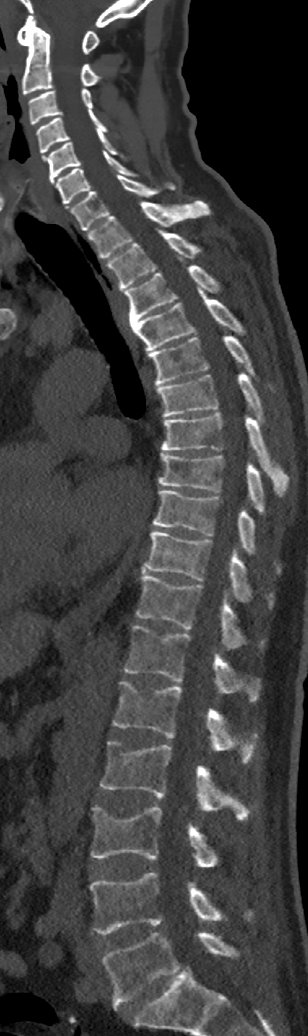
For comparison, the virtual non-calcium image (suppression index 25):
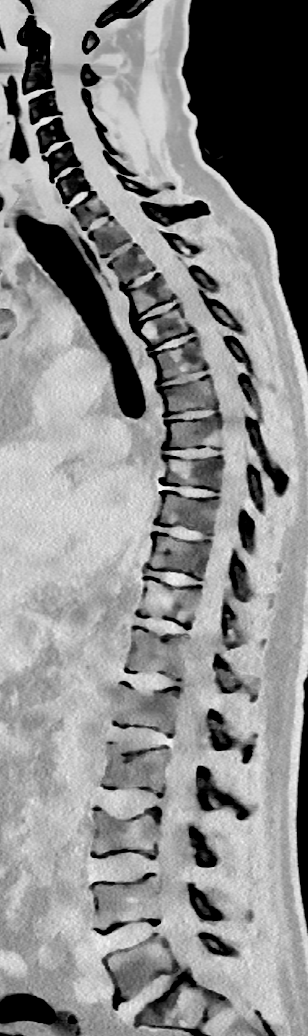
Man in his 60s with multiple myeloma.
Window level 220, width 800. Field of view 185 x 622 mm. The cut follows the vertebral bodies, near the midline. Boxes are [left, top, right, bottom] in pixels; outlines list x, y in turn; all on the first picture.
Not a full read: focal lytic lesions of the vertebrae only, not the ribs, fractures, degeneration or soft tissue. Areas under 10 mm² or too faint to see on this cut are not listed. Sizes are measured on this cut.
Top picture: sagittal CT reformat of the spine, monoenergetic 80 keV image; low-dose technique without contrast.
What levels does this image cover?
Levels shown: C1 to L5.
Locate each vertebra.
C1: [17, 16, 99, 53]; C2: [22, 21, 97, 93]; C3: [28, 89, 93, 123]; C4: [37, 109, 106, 152]; C5: [43, 129, 115, 182]; C6: [55, 151, 133, 202]; C7: [71, 175, 173, 229]; T1: [89, 201, 208, 257]; T2: [108, 231, 198, 288]; T3: [125, 266, 218, 321]; T4: [131, 290, 242, 350]; T5: [149, 336, 254, 384]; T6: [157, 373, 262, 420]; T7: [162, 413, 286, 493]; T8: [159, 454, 263, 511]; T9: [153, 491, 255, 554]; T10: [142, 532, 250, 601]; T11: [136, 576, 244, 647]; T12: [125, 627, 259, 700]; L1: [113, 682, 255, 761]; L2: [100, 742, 247, 819]; L3: [90, 807, 216, 867]; L4: [90, 873, 220, 934]; L5: [102, 932, 236, 1004]
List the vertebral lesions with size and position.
8 x 7 mm lytic lesion, at [87, 197, 99, 209].
5 x 4 mm lytic lesion, at [138, 255, 144, 261].
11 x 9 mm lytic lesion, at [138, 296, 154, 310].
12 x 8 mm lytic lesion, at [141, 321, 156, 338].
16 x 9 mm lytic lesion, at [164, 310, 185, 330].
8 x 7 mm lytic lesion, at [169, 349, 180, 361].
8 x 6 mm lytic lesion, at [180, 361, 190, 371].
8 x 5 mm lytic lesion, at [201, 381, 210, 394].
12 x 8 mm lytic lesion, at [201, 433, 221, 446].
14 x 11 mm lytic lesion, at [170, 461, 190, 478].
6 x 5 mm lytic lesion, at [169, 515, 177, 523].
7 x 5 mm lytic lesion, at [164, 598, 172, 609].
9 x 5 mm lytic lesion, at [176, 612, 188, 620].
20 x 15 mm lytic lesion, outline [144, 816, 151, 816, 154, 822, 154, 828, 148, 832, 148, 836, 152, 840, 151, 848, 148, 849, 145, 848, 141, 843, 141, 841, 143, 841, 145, 838, 144, 834, 141, 831, 139, 831, 138, 835, 133, 836, 134, 832, 129, 829, 133, 825, 133, 822, 135, 820, 140, 820].
25 x 20 mm lytic lesion, outline [144, 887, 150, 887, 155, 890, 152, 895, 149, 896, 151, 898, 156, 898, 158, 901, 161, 915, 154, 918, 146, 918, 142, 915, 138, 920, 133, 920, 130, 918, 127, 919, 125, 917, 126, 912, 130, 912, 133, 906, 140, 906, 142, 904, 143, 900, 139, 894, 140, 888].
25 x 13 mm lytic lesion, outline [149, 943, 159, 945, 162, 952, 164, 954, 168, 954, 168, 957, 171, 961, 169, 966, 150, 964, 151, 962, 148, 959, 148, 954, 145, 951, 132, 951].